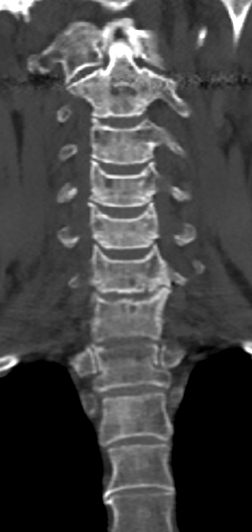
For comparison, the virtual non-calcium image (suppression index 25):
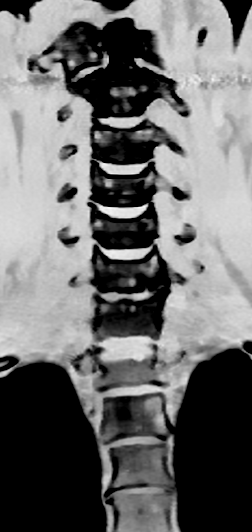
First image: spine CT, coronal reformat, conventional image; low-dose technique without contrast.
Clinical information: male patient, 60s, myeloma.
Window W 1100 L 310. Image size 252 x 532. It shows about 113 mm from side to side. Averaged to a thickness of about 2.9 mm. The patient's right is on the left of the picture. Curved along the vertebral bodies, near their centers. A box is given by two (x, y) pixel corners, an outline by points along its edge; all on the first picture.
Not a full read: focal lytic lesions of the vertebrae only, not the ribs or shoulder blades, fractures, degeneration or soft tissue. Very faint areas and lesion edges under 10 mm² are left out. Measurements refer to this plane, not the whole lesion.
Levels shown: C1 to T4.
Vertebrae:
C1: (27, 17)-(161, 82); C2: (58, 42)-(189, 120); C3: (60, 119)-(184, 164); C4: (58, 159)-(189, 207); C5: (58, 202)-(195, 249); C6: (68, 245)-(203, 293); C7: (91, 287)-(169, 341); T1: (94, 343)-(169, 391); T2: (99, 392)-(172, 444); T3: (107, 444)-(172, 493); T4: (108, 493)-(174, 531)
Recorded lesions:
Osteolytic lesion, 12 x 5 mm, at (110, 86)-(135, 96). 7 x 3 mm osteolytic lesion, at (138, 131)-(152, 138). Osteolytic lesion, 4 x 3 mm, at (105, 179)-(111, 187). 4 x 3 mm osteolytic lesion, at (94, 220)-(102, 227). 8 x 4 mm osteolytic lesion, at (147, 257)-(156, 272). 20 x 6 mm osteolytic lesion, outline (115, 348) (139, 351) (144, 354) (144, 356) (141, 359) (123, 357) (107, 360) (104, 360) (101, 357) (102, 355) (113, 351). Osteolytic lesion, 14 x 8 mm, outline (151, 399) (159, 399) (161, 401) (160, 411) (164, 420) (162, 425) (158, 425) (154, 422) (157, 412) (147, 410) (144, 405) (145, 401).
Summary: seven osteolytic lesions. The largest measures 20 x 6 mm.